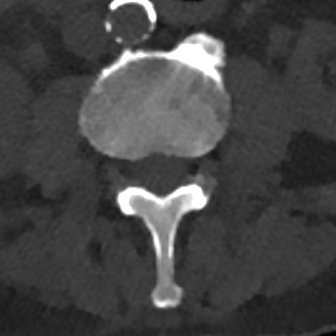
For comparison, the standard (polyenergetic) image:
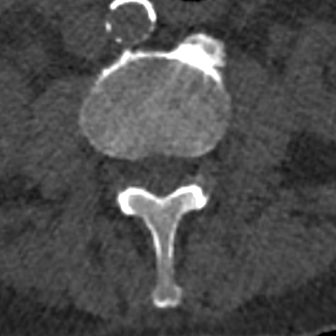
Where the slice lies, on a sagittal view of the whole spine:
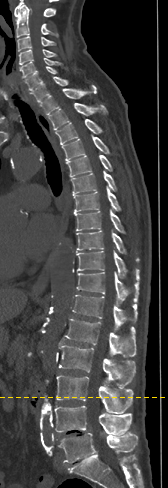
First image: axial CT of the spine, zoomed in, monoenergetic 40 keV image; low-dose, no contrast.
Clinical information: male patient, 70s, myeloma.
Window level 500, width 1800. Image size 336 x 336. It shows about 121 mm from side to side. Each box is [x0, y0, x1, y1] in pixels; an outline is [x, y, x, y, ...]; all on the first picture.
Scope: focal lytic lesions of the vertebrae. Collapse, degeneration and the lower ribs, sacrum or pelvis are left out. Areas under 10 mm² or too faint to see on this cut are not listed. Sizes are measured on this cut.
The slice passes through L3.
L3 lies at [78, 34, 230, 306].
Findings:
No lytic lesion is recorded on this cut.